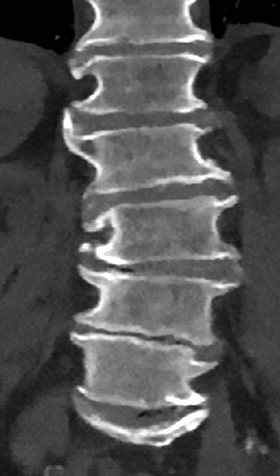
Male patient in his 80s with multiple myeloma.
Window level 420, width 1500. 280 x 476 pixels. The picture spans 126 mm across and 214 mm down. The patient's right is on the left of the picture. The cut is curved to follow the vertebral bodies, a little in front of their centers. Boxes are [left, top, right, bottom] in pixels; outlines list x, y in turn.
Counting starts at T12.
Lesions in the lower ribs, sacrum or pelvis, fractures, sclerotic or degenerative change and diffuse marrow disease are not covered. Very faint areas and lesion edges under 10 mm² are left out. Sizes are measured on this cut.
Coronal CT reformat of the spine, 40 keV virtual monoenergetic image; low-dose, no contrast.
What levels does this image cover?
Vertebrae in view: T12 to L5.
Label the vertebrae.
T12: [77, 0, 210, 49]; L1: [73, 54, 208, 113]; L2: [64, 124, 230, 194]; L3: [81, 196, 236, 264]; L4: [75, 265, 237, 344]; L5: [70, 333, 215, 407]
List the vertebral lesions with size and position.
- 7 x 6 mm focal lytic lesion, at [81, 141, 93, 154].